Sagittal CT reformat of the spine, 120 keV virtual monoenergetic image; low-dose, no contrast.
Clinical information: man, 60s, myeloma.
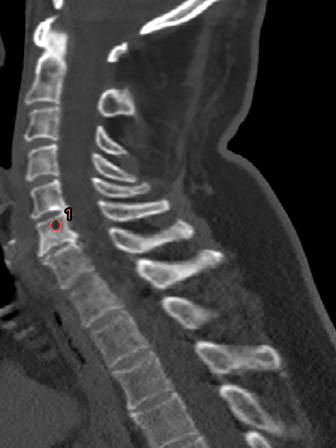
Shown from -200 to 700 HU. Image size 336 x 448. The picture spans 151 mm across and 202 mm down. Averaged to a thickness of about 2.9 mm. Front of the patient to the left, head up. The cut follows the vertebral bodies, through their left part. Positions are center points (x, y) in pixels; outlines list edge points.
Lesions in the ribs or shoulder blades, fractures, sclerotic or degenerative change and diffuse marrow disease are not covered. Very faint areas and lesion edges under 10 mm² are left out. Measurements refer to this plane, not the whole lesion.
Levels shown: C1 to T5.
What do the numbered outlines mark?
1. 4 x 4 mm osteolytic lesion, at center (55, 224).